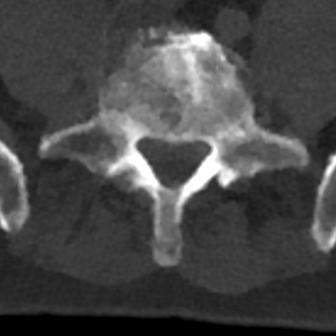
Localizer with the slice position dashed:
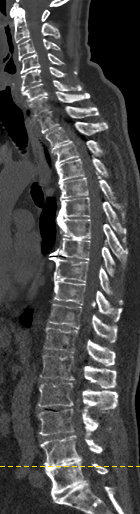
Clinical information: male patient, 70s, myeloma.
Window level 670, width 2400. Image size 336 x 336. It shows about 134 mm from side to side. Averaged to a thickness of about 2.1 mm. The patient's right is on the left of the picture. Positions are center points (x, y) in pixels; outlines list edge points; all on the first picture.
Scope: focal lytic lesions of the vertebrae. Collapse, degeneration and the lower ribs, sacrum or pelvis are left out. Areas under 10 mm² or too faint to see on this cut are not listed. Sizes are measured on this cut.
First image: spine CT, axial close-up, virtual monoenergetic reconstruction at 40 keV; low-dose, no contrast.
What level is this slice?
Levels in the slice: L4 and L5.
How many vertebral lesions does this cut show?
Two lytic lesions.
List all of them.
- 1.0 x 0.7 cm lytic lesion, at center (81, 143).
- 0.9 x 0.6 cm lytic lesion, at center (170, 120).